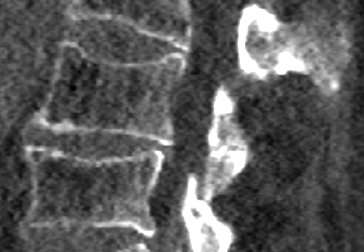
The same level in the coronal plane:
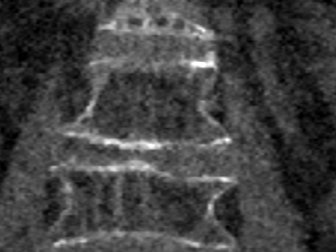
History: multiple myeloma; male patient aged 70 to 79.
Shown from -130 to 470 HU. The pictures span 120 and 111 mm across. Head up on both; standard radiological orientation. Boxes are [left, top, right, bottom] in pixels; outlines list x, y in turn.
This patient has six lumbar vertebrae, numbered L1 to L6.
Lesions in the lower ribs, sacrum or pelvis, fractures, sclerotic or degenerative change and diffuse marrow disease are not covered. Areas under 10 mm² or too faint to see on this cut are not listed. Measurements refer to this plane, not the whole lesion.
Spine CT, one level in sagittal and coronal reformats, conventional image; unenhanced low-dose dual-energy scan.
The pictures show the lumbar spine.
The pictures are centered on L3. Also in view: L2 and L4.
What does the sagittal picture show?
[{"label": "osteolytic lesion", "size": "partly visible", "location": "[80, 0, 98, 8]"},
{"label": "osteolytic lesion", "size": "1.2 x 0.8 cm", "location": "[67, 63, 98, 90]"},
{"label": "osteolytic lesion", "size": "2.2 x 1.3 cm", "location": "[40, 160, 91, 211]"}]
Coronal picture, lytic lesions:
[{"label": "osteolytic lesion", "size": "0.8 x 0.5 cm", "location": "[155, 77, 174, 98]"},
{"label": "osteolytic lesion", "size": "2.9 x 1.8 cm", "location": "seen as 2 separate areas, of which the first was measured, outline [127, 173, 134, 173, 141, 179, 156, 177, 182, 190, 185, 187, 197, 188, 204, 200, 200, 220, 192, 230, 183, 233, 177, 231, 158, 202, 160, 193, 152, 193, 146, 182, 139, 187, 142, 200, 136, 205, 138, 224, 129, 228, 122, 207, 122, 186] and outline [77, 172, 91, 177, 98, 176, 105, 180, 112, 178, 110, 185, 112, 192, 109, 199, 105, 201, 109, 211, 102, 212, 99, 205, 104, 201, 95, 195, 90, 201, 92, 205, 90, 216, 94, 229, 89, 228, 86, 219, 82, 218, 75, 236, 59, 238, 57, 235, 65, 219, 81, 212, 75, 202, 76, 196, 72, 189, 74, 187, 72, 175]"}]
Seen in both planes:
Sagittal [67, 63, 98, 90] matches coronal [155, 77, 174, 98]; AP 10 mm, transverse 6 mm, craniocaudal 9 mm.